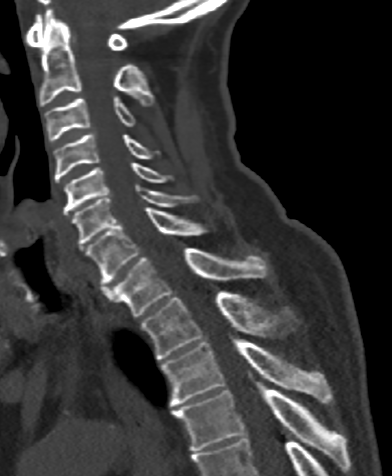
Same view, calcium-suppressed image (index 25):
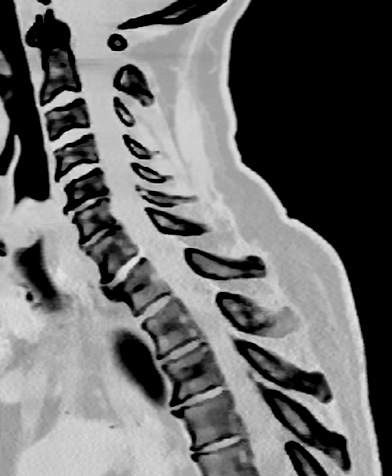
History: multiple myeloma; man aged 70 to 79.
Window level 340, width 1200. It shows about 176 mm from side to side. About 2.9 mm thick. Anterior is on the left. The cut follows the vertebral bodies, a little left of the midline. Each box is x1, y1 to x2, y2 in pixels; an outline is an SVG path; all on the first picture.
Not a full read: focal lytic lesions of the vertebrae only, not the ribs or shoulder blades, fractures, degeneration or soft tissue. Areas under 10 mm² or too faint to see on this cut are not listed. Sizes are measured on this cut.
Top picture: spine CT, sagittal reformat, standard (polyenergetic) image; low-dose, no contrast.
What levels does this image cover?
Vertebrae in view: C1 to T5.
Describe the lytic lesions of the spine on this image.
- Focal osteolytic lesion, 0.6 x 0.3 cm, at x1=240 y1=451 x2=247 y2=464.